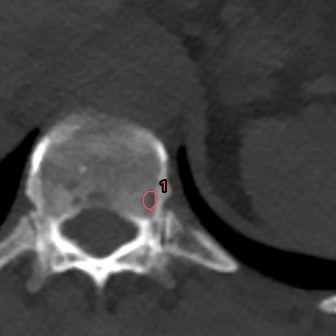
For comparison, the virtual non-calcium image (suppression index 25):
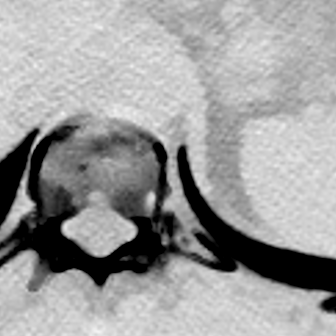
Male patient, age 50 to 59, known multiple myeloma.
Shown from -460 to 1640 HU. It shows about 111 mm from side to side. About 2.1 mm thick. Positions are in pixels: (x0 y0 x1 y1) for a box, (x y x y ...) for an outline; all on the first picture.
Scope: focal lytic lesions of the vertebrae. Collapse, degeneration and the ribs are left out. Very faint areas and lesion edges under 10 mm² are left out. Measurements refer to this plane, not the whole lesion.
First image: axial CT of the spine, zoomed in, monoenergetic 40 keV image; unenhanced low-dose dual-energy scan.
The slice lies in the thoracic spine.
The slice passes through T12.
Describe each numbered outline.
1. 6 x 3 mm lytic lesion, at (144 192 154 208).